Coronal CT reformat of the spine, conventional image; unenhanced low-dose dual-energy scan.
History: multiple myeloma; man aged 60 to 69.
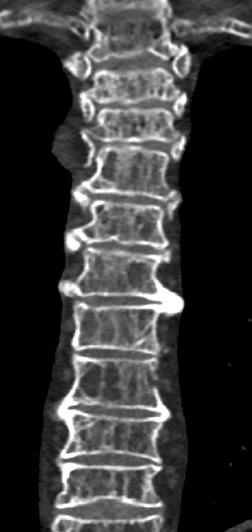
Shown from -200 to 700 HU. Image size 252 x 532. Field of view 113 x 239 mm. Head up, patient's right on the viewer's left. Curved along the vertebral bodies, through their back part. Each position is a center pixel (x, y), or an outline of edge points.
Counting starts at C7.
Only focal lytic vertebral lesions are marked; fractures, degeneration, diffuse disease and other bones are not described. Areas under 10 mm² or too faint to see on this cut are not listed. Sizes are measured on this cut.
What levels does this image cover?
The image shows C7 to T11.
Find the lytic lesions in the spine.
- Osteolytic lesion, 0.4 x 0.3 cm, at center (129, 27).
- Osteolytic lesion, 0.9 x 0.6 cm, at center (155, 29).
- Osteolytic lesion, 1.6 x 1.0 cm, outline (122, 115) (129, 118) (131, 123) (133, 121) (138, 122) (143, 118) (144, 126) (137, 124) (135, 129) (138, 133) (136, 135) (124, 137) (123, 133) (130, 130) (131, 126) (129, 123) (124, 123) (118, 131) (111, 129) (120, 121) (119, 118); mean about 90 HU.
- Osteolytic lesion, 1.2 x 0.6 cm, at center (110, 165); mean about 60 HU.
- Osteolytic lesion, 0.7 x 0.3 cm, at center (135, 169).
- Osteolytic lesion, 0.4 x 0.3 cm, at center (89, 232).
- Osteolytic lesion, 1.2 x 0.8 cm, at center (144, 226); mean about 50 HU.
- Osteolytic lesion, 0.5 x 0.4 cm, at center (99, 260).
- Osteolytic lesion, 1.1 x 0.8 cm, seen as 2 separate areas, of which the first was measured, center (136, 272) and center (121, 284); mean about 30 HU.
- Osteolytic lesion, 1.2 x 0.8 cm, seen as 2 separate areas, of which the first was measured, center (89, 322) and center (144, 315); mean about 60 HU.
- Osteolytic lesion, 1.5 x 0.9 cm, seen as 4 separate areas, of which the first was measured, center (90, 380), center (111, 382), center (132, 387) and center (151, 378); mean about 0 HU.
- Osteolytic lesion, 1.1 x 0.6 cm, seen as 2 separate areas, of which the first was measured, center (136, 435) and center (117, 435); mean about 10 HU.
- Osteolytic lesion, 1.3 x 0.6 cm, seen as 3 separate areas, of which the first was measured, center (135, 484), center (118, 483) and center (98, 488); mean about 10 HU.
- Osteolytic lesion, partly visible, seen as 2 separate areas, center (138, 527) and center (87, 527); mean about 30 HU.